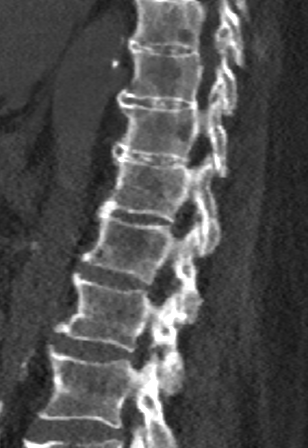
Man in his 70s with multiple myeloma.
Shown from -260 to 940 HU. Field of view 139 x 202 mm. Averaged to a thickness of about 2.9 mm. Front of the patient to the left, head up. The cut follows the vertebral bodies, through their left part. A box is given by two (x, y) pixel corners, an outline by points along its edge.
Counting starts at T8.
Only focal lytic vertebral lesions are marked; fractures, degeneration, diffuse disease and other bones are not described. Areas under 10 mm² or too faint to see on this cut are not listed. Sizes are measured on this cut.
Sagittal CT reformat of the spine, standard (polyenergetic) image; non-contrast, dual-layer spectral CT.
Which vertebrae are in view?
Levels shown: T8 to L3.
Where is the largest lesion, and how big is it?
Osteolytic lesion, 14 mm, outline (164, 58) (168, 59) (174, 67) (179, 69) (179, 74) (177, 76) (172, 73) (161, 76) (158, 73) (150, 72) (148, 70) (149, 68) (159, 67) (161, 65) (161, 60); attenuation near 90 HU.
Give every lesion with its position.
Osteolytic lesion, 7 mm, at (178, 30)-(190, 41).
Osteolytic lesion, 14 mm, outline (164, 58) (168, 59) (174, 67) (179, 69) (179, 74) (177, 76) (172, 73) (161, 76) (158, 73) (150, 72) (148, 70) (149, 68) (159, 67) (161, 65) (161, 60); attenuation near 90 HU.
Osteolytic lesion, 9 mm, at (178, 122)-(190, 140).
Osteolytic lesion, 7 mm, at (137, 169)-(149, 183).